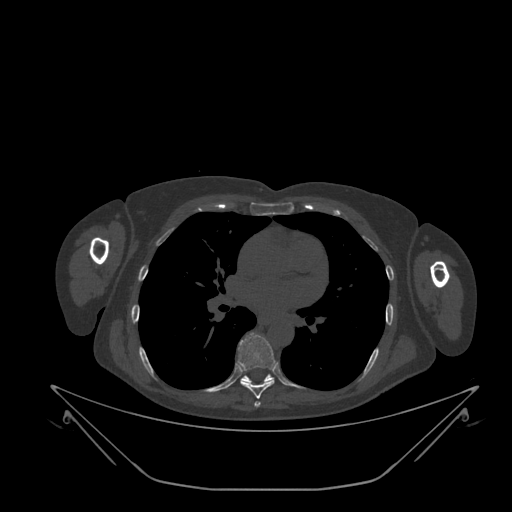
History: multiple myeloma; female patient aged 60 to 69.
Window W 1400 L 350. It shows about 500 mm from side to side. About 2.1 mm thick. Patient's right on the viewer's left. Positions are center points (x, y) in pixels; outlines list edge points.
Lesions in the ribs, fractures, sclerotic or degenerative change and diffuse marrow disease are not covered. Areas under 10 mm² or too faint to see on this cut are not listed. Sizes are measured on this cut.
Axial CT slice of the trunk, conventional reconstruction; low-dose, no contrast.
Thoracic spine.
Findings:
No lytic lesion is recorded on this cut.